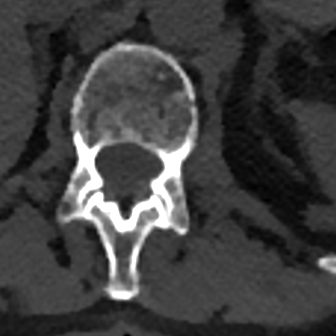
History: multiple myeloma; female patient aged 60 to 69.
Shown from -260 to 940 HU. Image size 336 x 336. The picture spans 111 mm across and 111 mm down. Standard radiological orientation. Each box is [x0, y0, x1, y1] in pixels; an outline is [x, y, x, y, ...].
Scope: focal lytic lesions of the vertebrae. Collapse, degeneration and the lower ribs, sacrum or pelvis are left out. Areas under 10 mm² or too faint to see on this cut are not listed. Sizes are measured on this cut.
Axial CT slice, enlarged on the vertebra, virtual monoenergetic reconstruction at 40 keV; low-dose technique without contrast.
The slice lies in the thoracic and lumbar spine.
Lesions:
7 x 3 mm focal osteolytic lesion, at [88, 110, 98, 130].
8 x 6 mm focal osteolytic lesion, outline [169, 75, 178, 75, 182, 79, 182, 87, 172, 89, 169, 94, 163, 94, 162, 83].